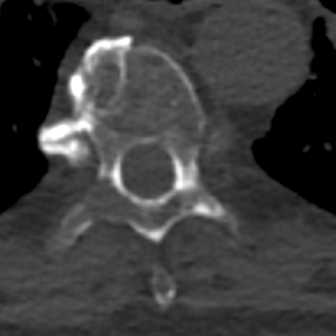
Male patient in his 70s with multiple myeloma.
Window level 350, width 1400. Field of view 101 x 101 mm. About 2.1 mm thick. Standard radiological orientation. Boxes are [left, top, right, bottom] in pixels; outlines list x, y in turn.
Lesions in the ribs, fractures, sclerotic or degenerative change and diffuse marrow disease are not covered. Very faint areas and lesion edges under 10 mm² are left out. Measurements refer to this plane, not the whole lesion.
Axial CT of the spine, zoomed in, conventional image; non-contrast, dual-layer spectral CT.
Thoracic spine.
The vertebra's cross-section is at [49, 37, 237, 247].
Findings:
13 x 7 mm focal lytic lesion, outline [102, 63, 112, 63, 119, 70, 119, 77, 113, 84, 113, 92, 103, 106, 96, 98, 101, 89, 98, 67]. 8 x 5 mm focal lytic lesion, at [104, 115, 129, 133]. Focal lytic lesion, 7 x 6 mm, at [127, 86, 145, 107]. 6 x 3 mm focal lytic lesion, at [143, 56, 162, 65]. 12 x 7 mm focal lytic lesion, outline [187, 105, 191, 107, 197, 125, 199, 140, 196, 143, 187, 140, 185, 132, 173, 123, 173, 119].
In all, five focal lytic lesions on this image. Largest: 13 x 7 mm.